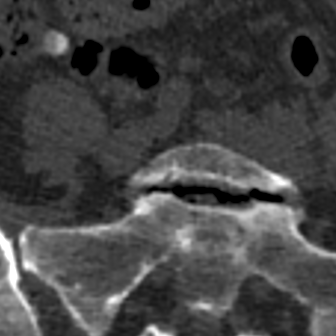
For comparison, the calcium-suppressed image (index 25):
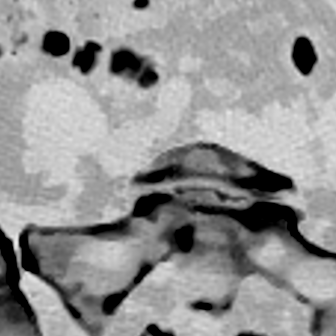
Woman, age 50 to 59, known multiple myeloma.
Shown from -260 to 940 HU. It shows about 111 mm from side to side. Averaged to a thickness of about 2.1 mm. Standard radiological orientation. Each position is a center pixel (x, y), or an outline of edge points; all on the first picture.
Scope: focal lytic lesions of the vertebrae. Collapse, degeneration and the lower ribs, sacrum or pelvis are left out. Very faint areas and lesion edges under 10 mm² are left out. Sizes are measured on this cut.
First image: axial CT of the spine, zoomed in, standard (polyenergetic) image; unenhanced low-dose dual-energy scan.
Lumbar spine.
Findings:
No focal lytic lesion is marked on this image.